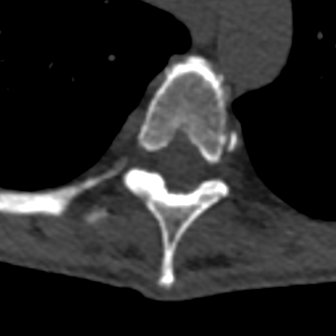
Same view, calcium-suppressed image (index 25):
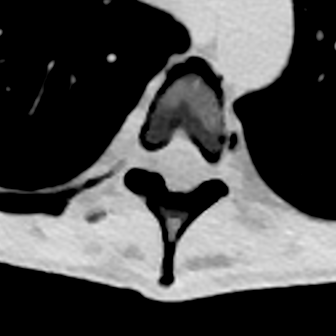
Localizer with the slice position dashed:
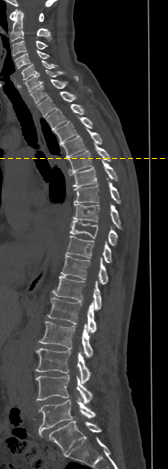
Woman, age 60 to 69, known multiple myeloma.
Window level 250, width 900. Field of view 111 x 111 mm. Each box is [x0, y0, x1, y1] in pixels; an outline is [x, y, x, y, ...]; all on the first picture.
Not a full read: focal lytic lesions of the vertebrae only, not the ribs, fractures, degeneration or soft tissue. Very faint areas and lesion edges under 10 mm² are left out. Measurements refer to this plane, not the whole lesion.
Top picture: axial CT of the spine, zoomed in, conventional reconstruction; non-contrast, dual-layer spectral CT.
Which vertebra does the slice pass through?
The slice passes through T5.
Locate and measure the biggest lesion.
No focal lytic lesion is marked on this image.